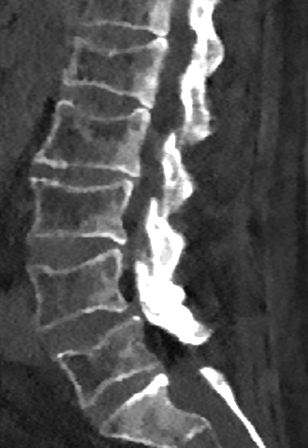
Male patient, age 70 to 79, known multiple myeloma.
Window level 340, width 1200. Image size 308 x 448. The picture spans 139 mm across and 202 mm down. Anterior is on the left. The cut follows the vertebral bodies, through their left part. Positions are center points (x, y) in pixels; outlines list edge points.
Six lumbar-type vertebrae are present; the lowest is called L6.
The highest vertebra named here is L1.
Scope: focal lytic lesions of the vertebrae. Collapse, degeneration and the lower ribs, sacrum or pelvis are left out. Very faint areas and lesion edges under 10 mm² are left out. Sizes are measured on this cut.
Sagittal CT reformat of the spine, 40 keV virtual monoenergetic image; unenhanced low-dose dual-energy scan.
Levels shown: L1 to L6.
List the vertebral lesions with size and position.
- 4 by 4 mm lytic lesion, at center (128, 58).
- 10 by 6 mm lytic lesion, at center (99, 131).
- 22 by 13 mm lytic lesion, at center (60, 206).
- 8 by 5 mm lytic lesion, at center (44, 281).
- 10 by 5 mm lytic lesion, at center (72, 283).
- 18 by 10 mm lytic lesion, outline (75, 356) (82, 356) (87, 361) (90, 378) (102, 380) (94, 389) (82, 390) (77, 380) (77, 374) (70, 367) (70, 359).